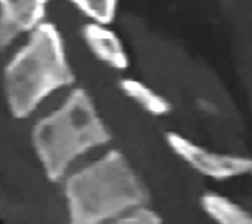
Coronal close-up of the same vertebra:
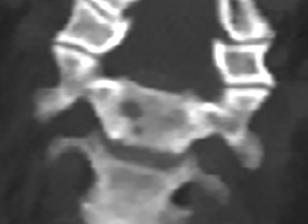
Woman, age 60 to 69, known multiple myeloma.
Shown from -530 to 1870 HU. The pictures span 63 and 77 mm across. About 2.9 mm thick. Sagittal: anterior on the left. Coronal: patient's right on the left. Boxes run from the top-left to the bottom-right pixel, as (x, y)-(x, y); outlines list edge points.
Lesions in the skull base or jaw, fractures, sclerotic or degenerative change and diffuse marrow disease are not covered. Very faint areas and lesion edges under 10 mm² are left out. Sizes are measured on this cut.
Sagittal and coronal CT close-ups of one vertebra, virtual monoenergetic reconstruction at 40 keV; low-dose technique without contrast.
The pictures show the cervical spine.
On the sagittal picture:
6 mm lytic lesion, at (71, 107)-(89, 129).
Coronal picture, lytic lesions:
6 mm lytic lesion, at (120, 98)-(141, 121).
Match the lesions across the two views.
The lesion at (71, 107)-(89, 129) (sagittal) is the one at (120, 98)-(141, 121) (coronal): 5 mm front to back, 5 mm side to side, 6 mm tall.